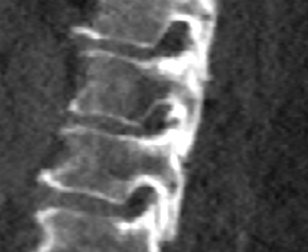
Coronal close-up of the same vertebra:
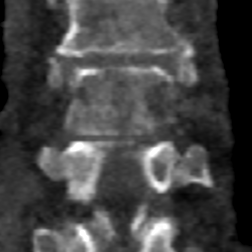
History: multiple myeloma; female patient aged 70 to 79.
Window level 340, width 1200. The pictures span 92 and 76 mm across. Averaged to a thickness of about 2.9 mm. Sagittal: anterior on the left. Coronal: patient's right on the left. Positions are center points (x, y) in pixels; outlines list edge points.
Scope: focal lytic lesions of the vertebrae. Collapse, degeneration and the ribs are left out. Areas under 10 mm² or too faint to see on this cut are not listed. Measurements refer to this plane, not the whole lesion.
Sagittal and coronal CT close-ups of one vertebra, standard (polyenergetic) image; non-contrast, dual-layer spectral CT.
Thoracic spine.
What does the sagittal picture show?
Lytic lesion, 14 by 8 mm, outline (142, 79) (155, 83) (159, 91) (154, 94) (142, 116) (127, 118) (126, 115) (136, 109) (138, 88) (135, 83).
Lytic lesion, 18 by 8 mm, outline (124, 153) (130, 159) (160, 154) (167, 165) (162, 175) (146, 174) (136, 170) (125, 179) (121, 179) (109, 171) (113, 167) (112, 163) (122, 165) (120, 161).
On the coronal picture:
Lytic lesion, partly visible, outline (85, 0) (103, 0) (112, 4) (111, 7) (117, 17) (105, 19) (101, 23) (100, 27) (106, 32) (91, 33) (84, 18) (88, 8).
Lytic lesion, 6 by 4 mm, at center (81, 95).
Lytic lesion, 12 by 8 mm, outline (164, 81) (169, 84) (165, 99) (169, 102) (169, 108) (163, 121) (158, 122) (154, 119) (154, 113) (148, 109) (144, 96).
Lytic lesion, 5 by 3 mm, at center (159, 170).
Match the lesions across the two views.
Sagittal center (142, 98) matches coronal center (156, 101); AP 10 mm, transverse 8 mm, craniocaudal 12 mm.
Sagittal center (138, 166) matches coronal center (159, 170); AP 18 mm, transverse 3 mm, craniocaudal 8 mm.